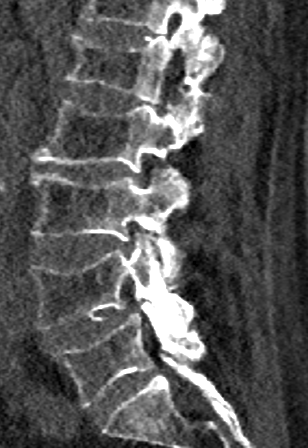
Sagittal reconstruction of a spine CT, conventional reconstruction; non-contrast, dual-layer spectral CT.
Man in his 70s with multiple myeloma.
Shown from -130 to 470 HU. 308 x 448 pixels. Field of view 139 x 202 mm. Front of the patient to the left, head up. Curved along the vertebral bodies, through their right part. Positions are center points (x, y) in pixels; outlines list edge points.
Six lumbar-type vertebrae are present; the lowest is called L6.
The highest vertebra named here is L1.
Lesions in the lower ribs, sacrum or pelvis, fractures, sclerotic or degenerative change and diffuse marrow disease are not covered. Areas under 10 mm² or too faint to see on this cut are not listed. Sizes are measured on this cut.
Vertebrae in view: L1 to L6.
Recorded lesions:
- Osteolytic lesion, 12 by 9 mm, at center (130, 62).
- Osteolytic lesion, 19 by 10 mm, seen as 2 separate areas, of which the first was measured, outline (56, 187) (69, 188) (71, 190) (69, 196) (71, 202) (65, 207) (68, 212) (62, 218) (61, 222) (50, 225) (48, 222) (50, 218) (54, 216) (54, 212) (48, 205) (52, 199) (50, 193) (52, 189) and center (82, 193).
- Osteolytic lesion, 38 by 14 mm, outline (110, 259) (116, 259) (118, 265) (112, 267) (108, 279) (112, 285) (106, 292) (99, 297) (89, 294) (72, 297) (71, 303) (58, 315) (50, 311) (52, 309) (48, 305) (51, 299) (48, 296) (50, 291) (60, 291) (62, 296) (70, 296) (71, 294) (66, 291) (72, 284) (69, 280) (74, 276) (81, 282) (83, 273) (90, 269) (95, 272) (95, 281) (100, 285) (104, 273) (102, 270) (105, 266) (104, 262).